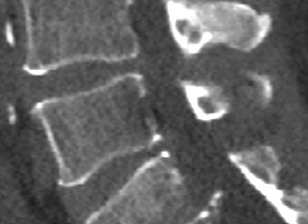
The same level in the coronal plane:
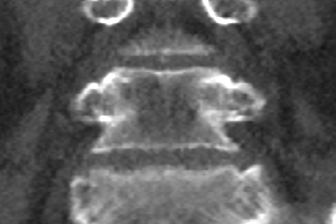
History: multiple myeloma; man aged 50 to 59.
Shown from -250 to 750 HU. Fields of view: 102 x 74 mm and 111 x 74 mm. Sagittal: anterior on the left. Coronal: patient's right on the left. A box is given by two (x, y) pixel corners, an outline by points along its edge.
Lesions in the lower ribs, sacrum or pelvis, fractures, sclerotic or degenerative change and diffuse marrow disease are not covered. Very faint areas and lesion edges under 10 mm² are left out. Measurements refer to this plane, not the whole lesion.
Sagittal and coronal CT close-ups of one vertebra, standard (polyenergetic) image; low-dose technique without contrast.
Lumbar spine.
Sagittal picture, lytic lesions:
- 1.9 x 0.8 cm lytic lesion, at (122, 90)-(149, 143); attenuation near 40 HU.
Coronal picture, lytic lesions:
2.4 x 1.9 cm lytic lesion, outline (148, 83) (157, 83) (162, 88) (179, 87) (178, 98) (196, 111) (196, 117) (191, 122) (193, 130) (187, 133) (192, 140) (152, 142) (150, 139) (155, 134) (141, 131) (137, 118) (144, 112) (142, 106) (147, 101) (147, 89) (144, 86); attenuation near 70 HU.
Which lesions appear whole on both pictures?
Sagittal (122, 90)-(149, 143) matches coronal (137, 83)-(196, 142); AP 9 mm, transverse 20 mm, craniocaudal 20 mm.